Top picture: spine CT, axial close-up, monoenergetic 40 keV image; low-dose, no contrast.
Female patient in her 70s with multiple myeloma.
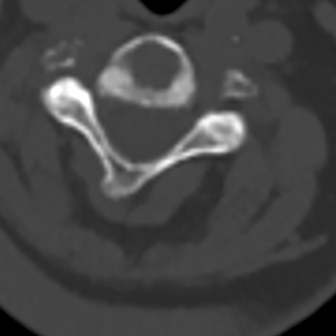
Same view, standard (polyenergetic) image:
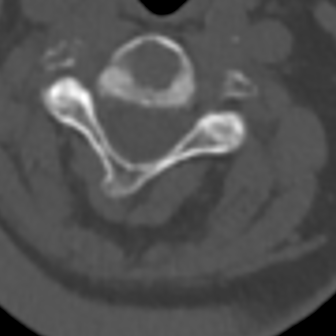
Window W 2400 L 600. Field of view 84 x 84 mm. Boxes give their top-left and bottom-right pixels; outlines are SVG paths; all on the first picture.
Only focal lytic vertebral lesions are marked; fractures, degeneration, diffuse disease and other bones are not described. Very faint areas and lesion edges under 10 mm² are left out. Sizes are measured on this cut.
Cervical spine.
The vertebra's cross-section is at x1=44 y1=36 x2=256 y2=196.
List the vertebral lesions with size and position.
- 13 mm osteolytic lesion, at x1=127 y1=44 x2=178 y2=88.